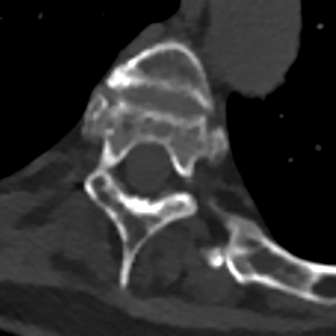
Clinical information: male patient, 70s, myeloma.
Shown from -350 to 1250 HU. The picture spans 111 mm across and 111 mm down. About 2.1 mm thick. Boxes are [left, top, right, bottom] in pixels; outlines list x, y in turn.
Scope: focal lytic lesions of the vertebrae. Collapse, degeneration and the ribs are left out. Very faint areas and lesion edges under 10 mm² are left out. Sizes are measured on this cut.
Axial CT slice, enlarged on the vertebra, 40 keV virtual monoenergetic image; low-dose technique without contrast.
Thoracic spine.
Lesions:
1.8 x 0.8 cm focal lytic lesion, at [141, 52, 193, 78].
Summary: one focal lytic lesion.